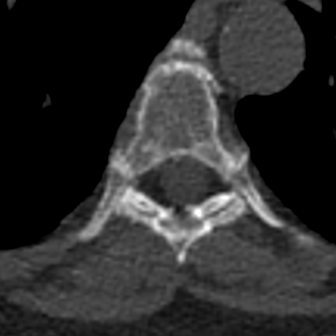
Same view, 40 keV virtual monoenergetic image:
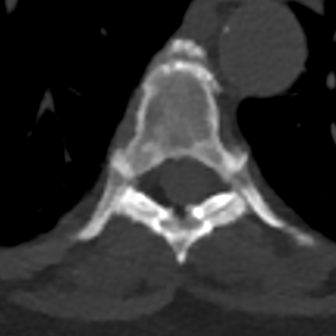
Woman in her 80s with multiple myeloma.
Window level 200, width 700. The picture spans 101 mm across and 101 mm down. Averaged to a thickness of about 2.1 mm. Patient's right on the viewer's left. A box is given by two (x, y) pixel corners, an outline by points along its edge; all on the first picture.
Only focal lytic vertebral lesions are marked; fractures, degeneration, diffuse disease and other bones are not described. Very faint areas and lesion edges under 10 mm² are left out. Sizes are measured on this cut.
First image: axial CT slice, enlarged on the vertebra, monoenergetic 120 keV image; low-dose technique without contrast.
Region: thoracic spine.
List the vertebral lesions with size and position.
No lytic lesion was outlined on this cut.